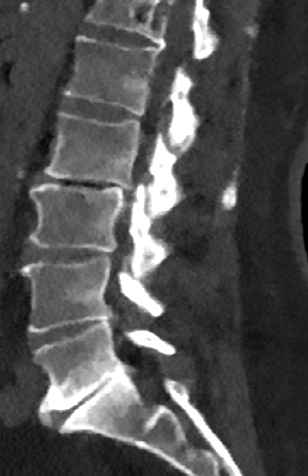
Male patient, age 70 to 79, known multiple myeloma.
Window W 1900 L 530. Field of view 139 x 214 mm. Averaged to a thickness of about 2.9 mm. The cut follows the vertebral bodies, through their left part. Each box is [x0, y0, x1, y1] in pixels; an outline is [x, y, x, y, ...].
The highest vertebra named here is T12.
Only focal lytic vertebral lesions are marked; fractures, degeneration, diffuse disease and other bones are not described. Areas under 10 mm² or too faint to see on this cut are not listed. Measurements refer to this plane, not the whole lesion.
Spine CT, sagittal reformat, 40 keV virtual monoenergetic image; low-dose technique without contrast.
Levels shown: T12 to L5.
Levels:
T12: [86, 0, 215, 59]
L1: [64, 36, 195, 150]
L2: [45, 114, 234, 216]
L3: [29, 184, 165, 276]
L4: [23, 257, 161, 331]
L5: [36, 323, 174, 413]
Findings:
Focal osteolytic lesion, 7 by 4 mm, in 2 parts (size of the first), [136, 7, 145, 20] and [151, 19, 158, 29].
Summary: one focal osteolytic lesion.